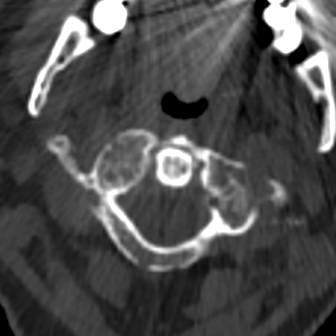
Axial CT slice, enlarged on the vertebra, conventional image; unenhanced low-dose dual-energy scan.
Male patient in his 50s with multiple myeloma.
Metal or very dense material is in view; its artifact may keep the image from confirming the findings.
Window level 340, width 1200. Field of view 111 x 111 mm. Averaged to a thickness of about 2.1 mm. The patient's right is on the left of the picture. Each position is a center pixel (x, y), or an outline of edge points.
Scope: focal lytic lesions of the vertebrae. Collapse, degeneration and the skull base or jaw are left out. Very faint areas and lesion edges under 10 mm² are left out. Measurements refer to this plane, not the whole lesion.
Levels in the slice: C1 and C2.
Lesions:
No lytic lesion is recorded on this cut.